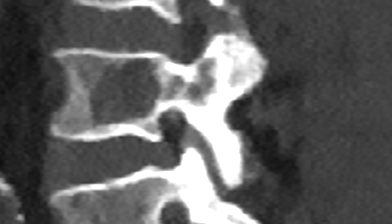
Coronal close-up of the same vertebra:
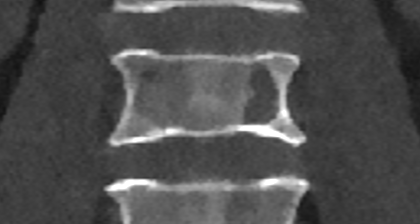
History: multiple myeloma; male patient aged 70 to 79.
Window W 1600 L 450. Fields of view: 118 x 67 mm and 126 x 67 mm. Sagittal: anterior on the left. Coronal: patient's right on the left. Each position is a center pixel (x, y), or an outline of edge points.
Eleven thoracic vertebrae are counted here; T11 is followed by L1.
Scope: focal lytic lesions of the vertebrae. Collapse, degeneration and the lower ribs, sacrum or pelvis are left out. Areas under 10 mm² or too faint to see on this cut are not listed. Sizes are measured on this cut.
Spine CT, one level in sagittal and coronal reformats, virtual monoenergetic reconstruction at 40 keV; non-contrast, dual-layer spectral CT.
Lumbar spine.
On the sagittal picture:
- Osteolytic lesion, 25 x 18 mm, outline (130, 60) (149, 60) (153, 64) (151, 72) (160, 85) (160, 92) (150, 110) (142, 117) (126, 117) (110, 123) (93, 122) (90, 97) (103, 78) (103, 69) (110, 64) (119, 68).
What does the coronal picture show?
- Osteolytic lesion, 18 x 10 mm, at center (260, 93).
- Osteolytic lesion, 9 x 5 mm, at center (236, 208).
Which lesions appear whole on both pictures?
Sagittal center (125, 91) matches coronal center (260, 93); AP 21 mm, transverse 10 mm, craniocaudal 19 mm.